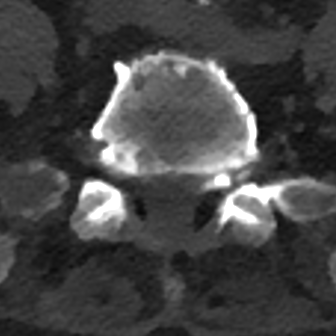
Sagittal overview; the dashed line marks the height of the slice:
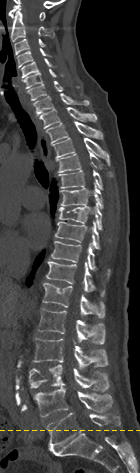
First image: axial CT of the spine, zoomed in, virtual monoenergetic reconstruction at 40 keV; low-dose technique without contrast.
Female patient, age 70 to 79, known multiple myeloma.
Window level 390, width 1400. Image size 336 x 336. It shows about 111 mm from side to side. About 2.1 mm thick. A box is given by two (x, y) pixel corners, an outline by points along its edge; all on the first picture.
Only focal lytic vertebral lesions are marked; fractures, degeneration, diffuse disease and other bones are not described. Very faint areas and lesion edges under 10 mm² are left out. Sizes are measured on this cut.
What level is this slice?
This is L5.
Vertebra: (91, 50)-(264, 241).
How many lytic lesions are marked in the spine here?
No lytic lesion was outlined on this cut.